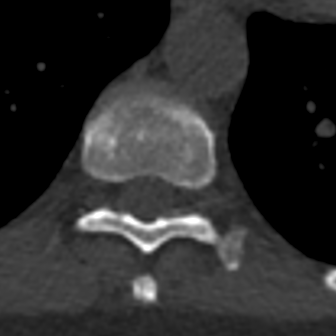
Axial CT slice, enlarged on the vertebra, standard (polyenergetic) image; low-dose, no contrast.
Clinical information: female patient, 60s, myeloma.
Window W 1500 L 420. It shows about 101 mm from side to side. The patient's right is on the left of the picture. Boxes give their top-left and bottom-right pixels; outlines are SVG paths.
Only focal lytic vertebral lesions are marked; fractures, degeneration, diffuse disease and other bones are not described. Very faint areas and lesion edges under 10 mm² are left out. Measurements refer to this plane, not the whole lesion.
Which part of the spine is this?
The slice lies in the thoracic spine.
Vertebra: x1=78 y1=108 x2=243 y2=269.
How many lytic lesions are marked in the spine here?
No focal lytic lesion is marked on this image.